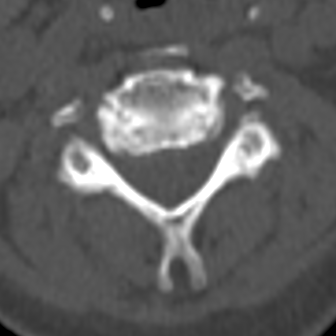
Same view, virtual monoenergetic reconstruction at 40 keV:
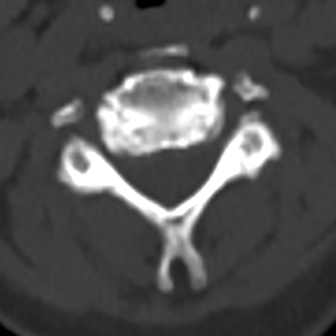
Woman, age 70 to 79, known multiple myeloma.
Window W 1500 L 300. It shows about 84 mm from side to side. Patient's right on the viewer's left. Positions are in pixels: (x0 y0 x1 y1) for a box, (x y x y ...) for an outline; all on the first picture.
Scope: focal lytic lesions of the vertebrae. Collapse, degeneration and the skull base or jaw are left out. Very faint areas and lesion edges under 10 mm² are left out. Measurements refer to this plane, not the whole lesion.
First image: spine CT, axial close-up, standard (polyenergetic) image; low-dose, no contrast.
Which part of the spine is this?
The slice lies in the cervical spine.
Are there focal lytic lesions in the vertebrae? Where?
No lytic lesion is recorded on this cut.